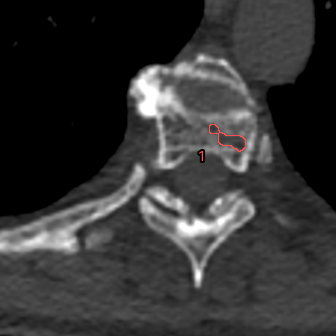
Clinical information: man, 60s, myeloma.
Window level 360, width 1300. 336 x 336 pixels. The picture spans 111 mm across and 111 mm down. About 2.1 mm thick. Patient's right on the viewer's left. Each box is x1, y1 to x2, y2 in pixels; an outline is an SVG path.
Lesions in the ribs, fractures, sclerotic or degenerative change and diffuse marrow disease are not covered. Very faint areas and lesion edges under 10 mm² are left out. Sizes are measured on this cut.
Axial CT of the spine, zoomed in, conventional reconstruction; low-dose technique without contrast.
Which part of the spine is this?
The slice lies in the thoracic spine.
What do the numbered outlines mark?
1. 13 x 5 mm osteolytic lesion, outline M211 125H214L218 132L225 136L241 137L244 140V146L239 150L231 144L221 143L219 133L210 131Z.